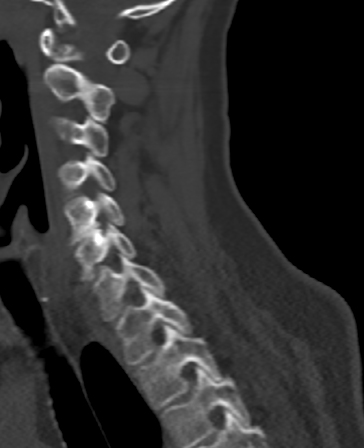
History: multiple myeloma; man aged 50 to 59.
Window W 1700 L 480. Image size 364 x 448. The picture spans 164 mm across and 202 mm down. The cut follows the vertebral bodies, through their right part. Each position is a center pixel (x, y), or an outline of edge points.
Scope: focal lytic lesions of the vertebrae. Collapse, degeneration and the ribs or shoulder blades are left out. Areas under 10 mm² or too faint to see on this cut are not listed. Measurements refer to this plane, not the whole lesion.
Sagittal CT reformat of the spine, conventional image; non-contrast, dual-layer spectral CT.
Levels shown: C1 to T4.
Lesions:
| Finding | Size | Location |
|---|---|---|
| focal lytic lesion | 8 x 5 mm | center (69, 87) |
| focal lytic lesion | 8 x 4 mm | center (127, 323) |